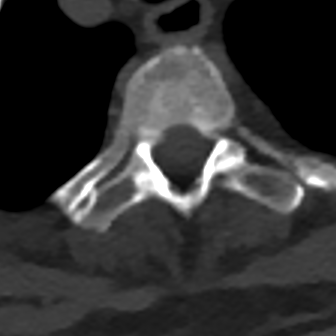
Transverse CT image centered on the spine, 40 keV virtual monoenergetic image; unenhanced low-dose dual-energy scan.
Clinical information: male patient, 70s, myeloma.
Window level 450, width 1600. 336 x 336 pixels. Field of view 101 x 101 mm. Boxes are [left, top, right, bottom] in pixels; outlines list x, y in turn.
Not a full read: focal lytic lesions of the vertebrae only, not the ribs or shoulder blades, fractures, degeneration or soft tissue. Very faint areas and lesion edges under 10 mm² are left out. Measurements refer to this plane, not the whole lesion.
The slice lies in the thoracic spine.
Lesions:
No lytic lesion was outlined on this cut.